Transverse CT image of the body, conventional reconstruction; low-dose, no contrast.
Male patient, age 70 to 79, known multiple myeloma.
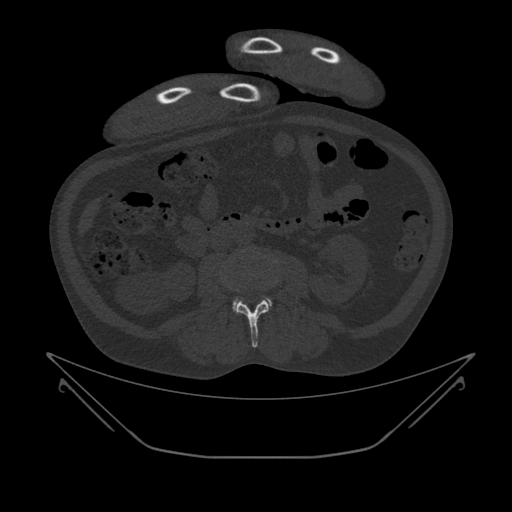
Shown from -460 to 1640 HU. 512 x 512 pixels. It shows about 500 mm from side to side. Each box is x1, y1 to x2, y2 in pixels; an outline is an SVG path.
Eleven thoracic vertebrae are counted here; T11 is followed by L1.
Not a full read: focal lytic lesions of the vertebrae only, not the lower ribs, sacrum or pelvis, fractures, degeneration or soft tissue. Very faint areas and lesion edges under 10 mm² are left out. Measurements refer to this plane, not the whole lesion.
Region: lumbar spine.
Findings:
No lytic lesion is recorded on this cut.